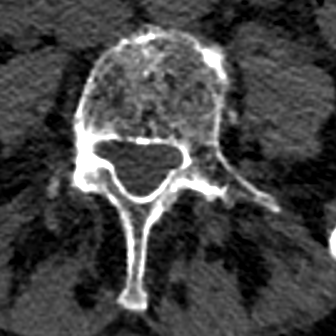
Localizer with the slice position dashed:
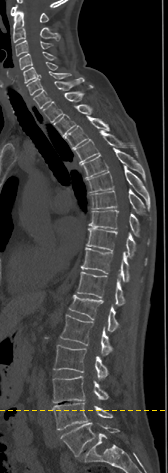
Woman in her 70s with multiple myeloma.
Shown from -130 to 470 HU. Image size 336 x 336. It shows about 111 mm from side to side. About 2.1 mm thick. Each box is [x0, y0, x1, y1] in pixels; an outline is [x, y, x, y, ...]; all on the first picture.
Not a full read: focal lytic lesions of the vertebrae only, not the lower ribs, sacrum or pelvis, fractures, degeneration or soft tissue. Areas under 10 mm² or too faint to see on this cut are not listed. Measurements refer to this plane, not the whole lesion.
First image: axial CT of the spine, zoomed in, conventional reconstruction; non-contrast, dual-layer spectral CT.
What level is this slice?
This is L4.
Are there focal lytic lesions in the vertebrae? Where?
- Focal lytic lesion, 6 by 4 mm, at [110, 92, 123, 107].
- Focal lytic lesion, 6 by 5 mm, at [142, 105, 157, 121].